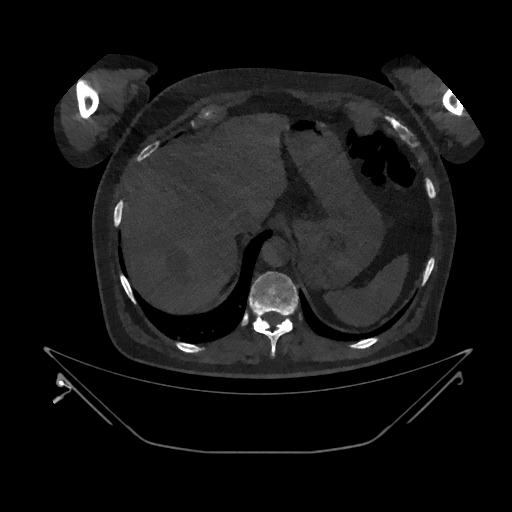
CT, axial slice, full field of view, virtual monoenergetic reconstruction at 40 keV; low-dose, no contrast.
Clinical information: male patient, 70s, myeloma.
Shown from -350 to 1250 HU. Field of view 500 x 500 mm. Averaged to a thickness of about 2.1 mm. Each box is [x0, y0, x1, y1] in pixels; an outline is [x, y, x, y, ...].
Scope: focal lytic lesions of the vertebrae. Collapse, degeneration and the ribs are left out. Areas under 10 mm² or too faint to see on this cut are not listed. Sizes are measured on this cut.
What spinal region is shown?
Thoracic spine.
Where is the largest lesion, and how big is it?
No lytic lesion is recorded on this cut.